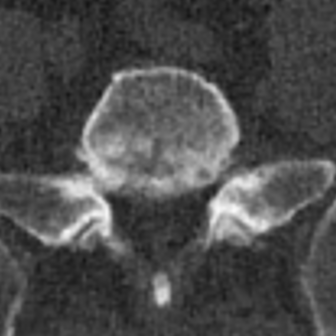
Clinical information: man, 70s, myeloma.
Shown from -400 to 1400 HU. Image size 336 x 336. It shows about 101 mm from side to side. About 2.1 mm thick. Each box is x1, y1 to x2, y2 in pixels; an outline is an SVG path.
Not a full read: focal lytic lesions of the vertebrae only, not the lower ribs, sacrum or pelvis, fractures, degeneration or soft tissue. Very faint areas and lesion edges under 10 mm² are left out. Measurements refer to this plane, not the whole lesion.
Axial CT slice, enlarged on the vertebra, standard (polyenergetic) image; low-dose, no contrast.
The slice lies in the lumbar spine.
The vertebra's cross-section is at x1=80 y1=67 x2=248 y2=287.
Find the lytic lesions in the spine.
No lytic lesion was outlined on this cut.